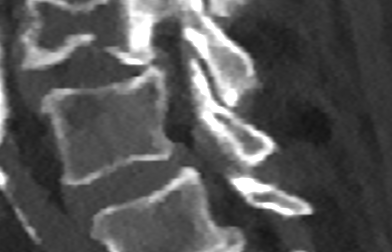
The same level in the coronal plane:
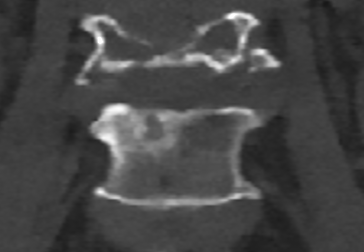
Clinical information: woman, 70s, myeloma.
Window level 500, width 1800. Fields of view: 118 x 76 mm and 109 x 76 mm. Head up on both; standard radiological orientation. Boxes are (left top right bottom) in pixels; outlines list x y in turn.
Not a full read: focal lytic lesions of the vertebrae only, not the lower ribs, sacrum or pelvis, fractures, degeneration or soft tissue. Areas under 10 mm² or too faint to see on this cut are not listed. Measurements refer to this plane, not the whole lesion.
Sagittal and coronal CT close-ups of one vertebra, monoenergetic 40 keV image; unenhanced low-dose dual-energy scan.
The pictures show the lumbar spine.
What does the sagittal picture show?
- Partly shown lytic lesion, outline (110 0 119 0 121 5 119 17 125 36 124 49 118 46 89 47 97 36 83 28 76 33 65 34 57 46 48 48 39 45 38 37 42 30 39 3 47 3 72 14 78 11 88 14).
- 13 by 10 mm lytic lesion, outline (78 97 92 97 93 101 105 110 100 113 92 130 88 126 79 130 74 129 64 117 65 109 72 106).
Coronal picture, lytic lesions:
36 by 13 mm lytic lesion, in 3 parts (size of the first), outline (159 13 220 15 196 25 191 32 190 42 178 42 173 38 170 49 163 53 156 49 151 57 146 52 135 58 114 56 112 52 108 52 111 43 101 29 102 24 106 31 152 48 153 37 147 38 147 26), outline (227 21 234 28 234 39 237 43 235 48 195 50 212 26 222 25) and outline (96 64 109 73 122 71 123 83 116 86 96 84 93 68).
18 by 11 mm lytic lesion, outline (213 115 226 115 230 118 224 148 217 150 212 146 203 150 190 147 184 155 183 141 186 137 183 126 190 121 194 125 196 120).
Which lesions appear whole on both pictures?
Sagittal (64 97 105 130) matches coronal (183 115 230 155); AP 12 mm, transverse 14 mm, craniocaudal 12 mm.